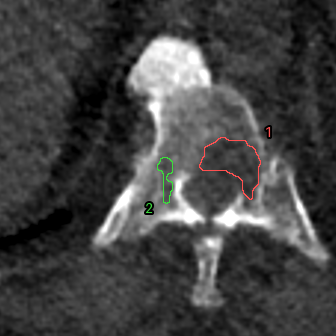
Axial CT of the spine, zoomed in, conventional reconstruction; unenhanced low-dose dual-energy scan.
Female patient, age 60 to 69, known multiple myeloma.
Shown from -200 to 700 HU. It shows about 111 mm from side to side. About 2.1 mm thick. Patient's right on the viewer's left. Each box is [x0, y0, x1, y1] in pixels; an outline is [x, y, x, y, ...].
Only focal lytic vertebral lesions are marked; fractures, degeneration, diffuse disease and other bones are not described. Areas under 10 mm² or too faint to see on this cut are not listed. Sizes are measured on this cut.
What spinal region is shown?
Thoracic spine.
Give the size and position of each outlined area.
1. Focal osteolytic lesion, 22 by 15 mm, outline [221, 138, 228, 141, 244, 141, 257, 156, 259, 161, 257, 183, 251, 190, 250, 198, 244, 192, 243, 180, 238, 175, 226, 169, 203, 169, 200, 166, 205, 156, 205, 148]; attenuation near 10 HU.
2. Focal osteolytic lesion, 15 by 4 mm, outline [163, 158, 171, 162, 171, 171, 165, 176, 165, 179, 171, 183, 166, 202, 164, 201, 164, 173, 158, 168].